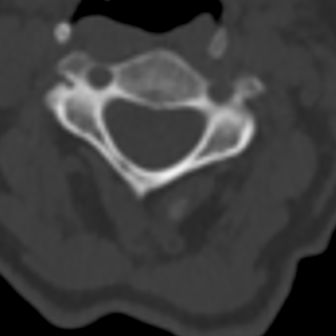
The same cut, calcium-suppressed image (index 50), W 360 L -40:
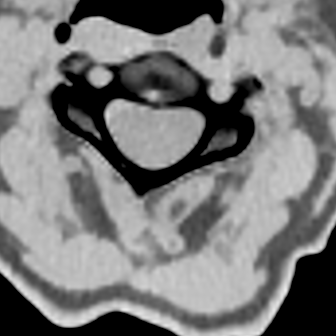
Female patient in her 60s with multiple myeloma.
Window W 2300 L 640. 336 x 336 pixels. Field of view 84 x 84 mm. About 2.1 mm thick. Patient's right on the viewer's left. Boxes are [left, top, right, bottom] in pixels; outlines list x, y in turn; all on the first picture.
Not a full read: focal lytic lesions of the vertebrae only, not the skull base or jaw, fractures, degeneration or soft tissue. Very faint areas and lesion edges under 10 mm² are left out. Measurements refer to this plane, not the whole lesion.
Top picture: transverse CT image centered on the spine, conventional image; low-dose, no contrast.
Region: cervical spine.
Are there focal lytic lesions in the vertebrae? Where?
No focal lytic lesion is marked on this image.